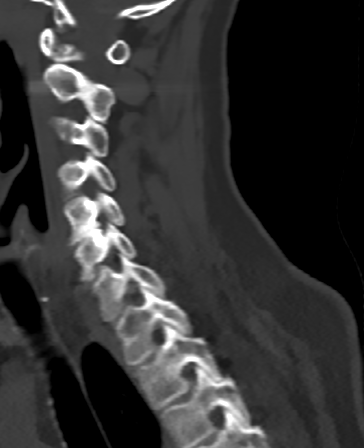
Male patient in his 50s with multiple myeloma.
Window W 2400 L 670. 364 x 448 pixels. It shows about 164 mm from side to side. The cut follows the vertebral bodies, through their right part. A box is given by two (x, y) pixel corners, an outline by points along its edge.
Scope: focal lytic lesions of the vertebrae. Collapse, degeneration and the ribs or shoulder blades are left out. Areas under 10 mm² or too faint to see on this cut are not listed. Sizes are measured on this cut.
Sagittal reconstruction of a spine CT, monoenergetic 40 keV image; non-contrast, dual-layer spectral CT.
Vertebrae in view: C1 to T4.
Recorded lesions:
- Lytic lesion, 8 x 5 mm, at (62, 82)-(77, 92).
- Lytic lesion, 8 x 4 mm, at (122, 315)-(133, 332).